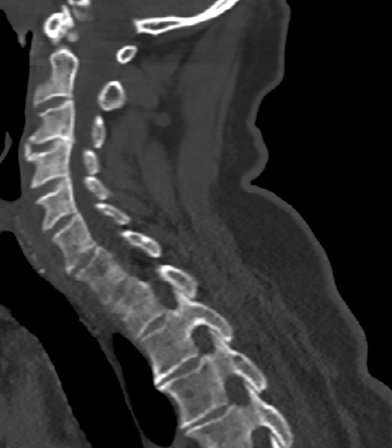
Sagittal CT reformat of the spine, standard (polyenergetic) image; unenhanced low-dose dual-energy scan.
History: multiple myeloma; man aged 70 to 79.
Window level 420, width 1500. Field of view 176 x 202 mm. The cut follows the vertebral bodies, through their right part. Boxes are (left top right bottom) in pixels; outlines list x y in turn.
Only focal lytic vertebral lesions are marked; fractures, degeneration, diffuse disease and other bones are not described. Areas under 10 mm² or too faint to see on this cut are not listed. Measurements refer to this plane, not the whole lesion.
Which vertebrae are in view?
The image shows C1 to T4.
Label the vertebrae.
C1: (44 7 137 63); C2: (34 47 124 110); C3: (31 99 104 147); C4: (25 140 98 187); C5: (38 175 106 230); C6: (53 203 130 273); C7: (75 229 161 303); T1: (111 265 197 336); T2: (140 291 232 384); T3: (159 332 267 426); T4: (188 388 293 447)
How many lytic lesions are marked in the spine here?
One focal lytic lesion.
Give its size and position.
Focal lytic lesion, 8 by 6 mm, at (92 261 104 275).